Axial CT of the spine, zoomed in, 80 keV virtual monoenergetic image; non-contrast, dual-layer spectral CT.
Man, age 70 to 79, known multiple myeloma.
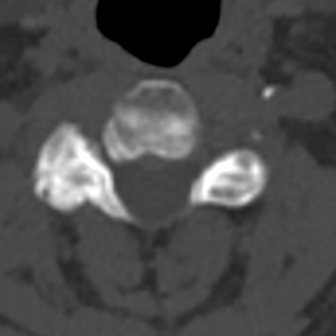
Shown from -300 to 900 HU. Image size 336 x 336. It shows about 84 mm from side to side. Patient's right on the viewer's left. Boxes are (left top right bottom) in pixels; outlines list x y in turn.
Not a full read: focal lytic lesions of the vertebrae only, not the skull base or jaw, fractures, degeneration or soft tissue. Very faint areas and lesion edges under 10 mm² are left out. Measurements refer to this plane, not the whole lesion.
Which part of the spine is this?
The slice lies in the cervical spine.
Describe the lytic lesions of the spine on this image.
No lytic lesion is recorded on this cut.